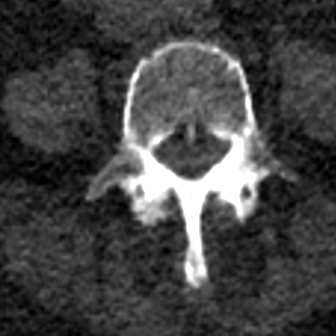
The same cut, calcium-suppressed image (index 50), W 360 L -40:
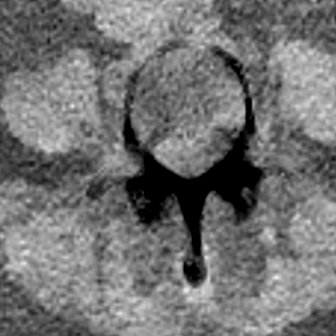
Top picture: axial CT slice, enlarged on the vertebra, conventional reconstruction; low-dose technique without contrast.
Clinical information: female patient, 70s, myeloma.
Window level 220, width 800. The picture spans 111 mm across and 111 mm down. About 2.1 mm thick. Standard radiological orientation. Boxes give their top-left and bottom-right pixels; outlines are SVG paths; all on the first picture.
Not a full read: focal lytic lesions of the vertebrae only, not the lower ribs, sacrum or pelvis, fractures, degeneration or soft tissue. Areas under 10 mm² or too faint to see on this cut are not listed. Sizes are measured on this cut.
Region: lumbar spine.
Lesions:
No lytic lesion is recorded on this cut.